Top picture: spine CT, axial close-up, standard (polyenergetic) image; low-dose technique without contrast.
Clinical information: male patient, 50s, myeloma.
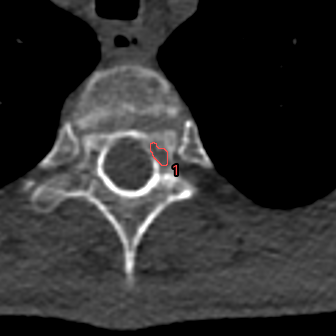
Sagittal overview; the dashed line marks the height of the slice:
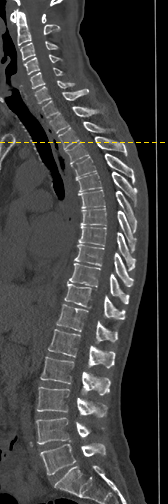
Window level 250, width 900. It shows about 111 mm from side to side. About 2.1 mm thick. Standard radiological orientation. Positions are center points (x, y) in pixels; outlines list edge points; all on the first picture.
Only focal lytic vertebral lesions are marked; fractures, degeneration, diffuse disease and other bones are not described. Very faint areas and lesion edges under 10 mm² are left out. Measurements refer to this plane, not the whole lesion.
Levels in the slice: T2 and T3.
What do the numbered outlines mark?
1. 8 x 4 mm focal osteolytic lesion, at center (158, 153).